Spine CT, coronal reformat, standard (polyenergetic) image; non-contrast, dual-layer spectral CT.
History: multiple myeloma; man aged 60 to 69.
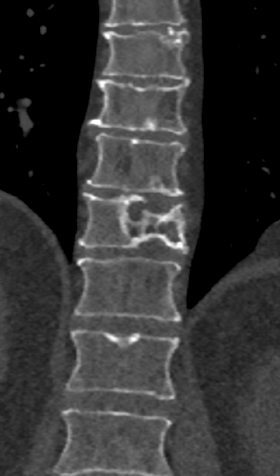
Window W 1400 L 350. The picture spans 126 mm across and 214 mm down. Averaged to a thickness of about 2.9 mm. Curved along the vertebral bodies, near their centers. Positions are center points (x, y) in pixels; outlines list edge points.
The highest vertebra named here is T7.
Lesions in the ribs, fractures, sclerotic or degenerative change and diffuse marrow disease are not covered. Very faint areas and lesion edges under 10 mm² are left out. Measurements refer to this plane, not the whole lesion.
Levels shown: T7 to L2.
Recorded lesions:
Osteolytic lesion, 11 x 4 mm, at center (117, 100); attenuation near 50 HU.
Osteolytic lesion, 13 x 9 mm, outline (166, 92) (175, 92) (175, 110) (167, 110) (159, 116) (156, 112) (156, 107) (159, 105) (161, 97) (164, 96); attenuation near 20 HU.
Osteolytic lesion, 10 x 6 mm, at center (124, 164); attenuation near -10 HU.